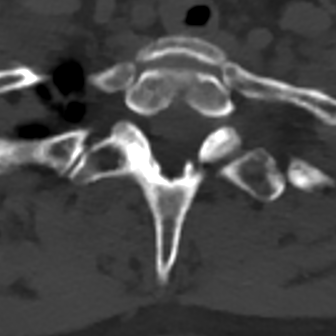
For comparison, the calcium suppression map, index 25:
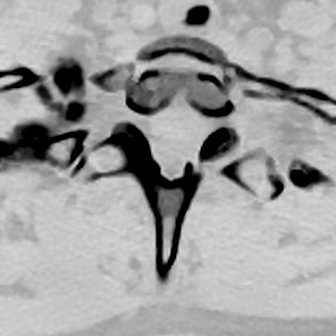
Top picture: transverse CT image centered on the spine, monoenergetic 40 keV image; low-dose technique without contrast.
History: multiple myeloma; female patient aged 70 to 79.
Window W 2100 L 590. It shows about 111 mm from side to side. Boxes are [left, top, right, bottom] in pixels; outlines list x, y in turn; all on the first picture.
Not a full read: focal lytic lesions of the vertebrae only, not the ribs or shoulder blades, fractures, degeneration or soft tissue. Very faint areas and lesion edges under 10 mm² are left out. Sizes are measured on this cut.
Cervical and thoracic spine.
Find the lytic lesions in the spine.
[{"label": "osteolytic lesion", "size": "8 x 6 mm", "location": "[96, 150, 117, 169]"}]